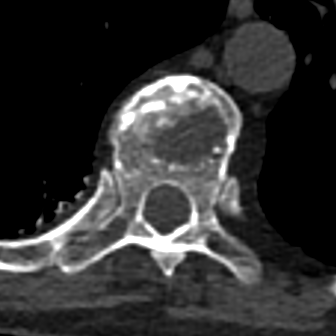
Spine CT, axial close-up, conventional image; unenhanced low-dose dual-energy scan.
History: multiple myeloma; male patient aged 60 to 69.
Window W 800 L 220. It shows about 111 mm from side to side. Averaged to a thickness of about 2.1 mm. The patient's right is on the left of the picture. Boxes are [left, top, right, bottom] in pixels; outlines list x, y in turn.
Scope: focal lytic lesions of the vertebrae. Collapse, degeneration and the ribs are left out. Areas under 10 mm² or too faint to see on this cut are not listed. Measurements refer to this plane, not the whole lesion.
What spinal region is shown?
The slice lies in the thoracic spine.
The slice cuts parts of T7 and T8.
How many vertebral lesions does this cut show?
Three focal osteolytic lesions.
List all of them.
- 10 x 5 mm focal osteolytic lesion, outline [116, 219, 126, 220, 122, 233, 117, 238, 104, 241, 104, 231, 108, 230].
- 29 x 15 mm focal osteolytic lesion, outline [209, 106, 227, 126, 221, 142, 212, 146, 211, 154, 202, 156, 196, 162, 173, 162, 160, 158, 152, 148, 144, 148, 182, 118].
- 10 x 4 mm focal osteolytic lesion, at [210, 239, 236, 256].